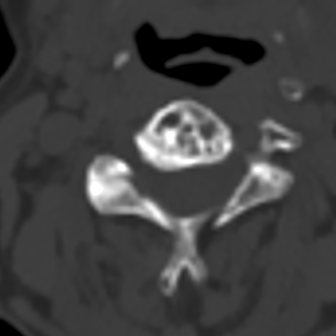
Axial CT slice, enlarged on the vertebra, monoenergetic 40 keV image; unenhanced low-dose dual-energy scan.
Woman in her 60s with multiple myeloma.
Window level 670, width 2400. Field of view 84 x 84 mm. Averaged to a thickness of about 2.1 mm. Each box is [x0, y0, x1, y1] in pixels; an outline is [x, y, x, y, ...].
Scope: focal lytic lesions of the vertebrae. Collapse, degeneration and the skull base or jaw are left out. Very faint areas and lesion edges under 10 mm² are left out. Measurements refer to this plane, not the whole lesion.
Cervical spine.
The slice cuts parts of C3 and C4.
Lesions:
| Label | Size on this cut | Position |
|---|---|---|
| focal osteolytic lesion | 5 x 3 mm | [161, 114, 179, 127] |
| focal osteolytic lesion | 4 x 4 mm | [200, 122, 214, 139] |